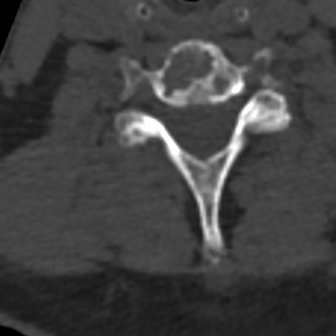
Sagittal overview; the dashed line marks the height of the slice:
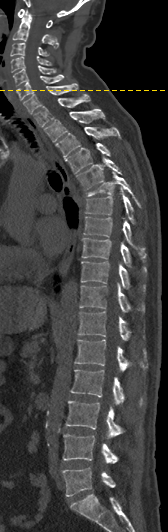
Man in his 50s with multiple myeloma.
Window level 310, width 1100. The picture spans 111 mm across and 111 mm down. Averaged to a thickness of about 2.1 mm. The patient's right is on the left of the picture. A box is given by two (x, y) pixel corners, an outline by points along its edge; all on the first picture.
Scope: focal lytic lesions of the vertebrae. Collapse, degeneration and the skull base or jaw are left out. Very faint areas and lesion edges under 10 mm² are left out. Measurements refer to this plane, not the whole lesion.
Top picture: axial CT slice, enlarged on the vertebra, conventional reconstruction; non-contrast, dual-layer spectral CT.
Levels in the slice: C6 and C7.
Recorded lesions:
19 mm lytic lesion, in 2 parts (size of the first), (165, 51)-(211, 94) and (215, 78)-(228, 88).